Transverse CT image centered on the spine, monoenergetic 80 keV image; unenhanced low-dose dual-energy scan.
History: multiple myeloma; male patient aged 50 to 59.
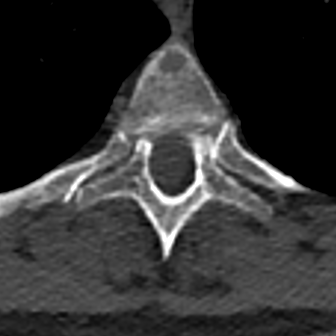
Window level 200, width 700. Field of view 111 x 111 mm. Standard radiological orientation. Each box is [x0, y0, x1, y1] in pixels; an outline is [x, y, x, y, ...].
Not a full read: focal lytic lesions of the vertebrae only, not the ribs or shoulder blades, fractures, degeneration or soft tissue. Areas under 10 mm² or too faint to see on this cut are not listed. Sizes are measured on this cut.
Region: thoracic spine.
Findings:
Lytic lesion, 1.0 x 0.5 cm, at [127, 100, 158, 115]. 0.9 x 0.7 cm lytic lesion, at [160, 51, 185, 71]. 0.8 x 0.4 cm lytic lesion, at [195, 79, 209, 103].
In all, three lytic lesions on this image. Largest: 1.0 x 0.5 cm.